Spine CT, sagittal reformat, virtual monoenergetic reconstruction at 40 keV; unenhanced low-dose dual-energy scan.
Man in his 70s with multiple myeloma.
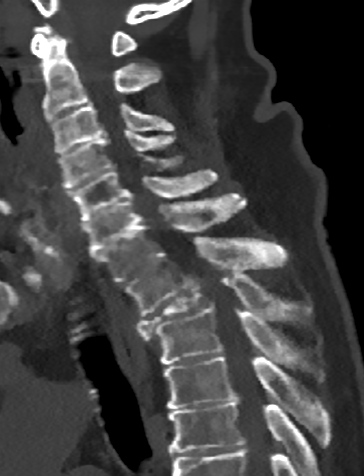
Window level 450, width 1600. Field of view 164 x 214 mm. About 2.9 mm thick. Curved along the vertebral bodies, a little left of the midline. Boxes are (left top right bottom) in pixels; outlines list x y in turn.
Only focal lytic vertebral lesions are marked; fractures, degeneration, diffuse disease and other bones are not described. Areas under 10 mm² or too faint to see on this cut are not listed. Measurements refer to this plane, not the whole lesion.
Levels shown: C1 to T6.
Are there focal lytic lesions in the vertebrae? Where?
[{"label": "lytic lesion", "size": "1.2 x 0.8 cm", "location": "(87 182 110 203)"},
{"label": "lytic lesion", "size": "0.5 x 0.4 cm", "location": "(99 226 108 235)"}]